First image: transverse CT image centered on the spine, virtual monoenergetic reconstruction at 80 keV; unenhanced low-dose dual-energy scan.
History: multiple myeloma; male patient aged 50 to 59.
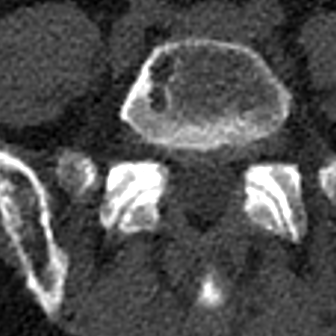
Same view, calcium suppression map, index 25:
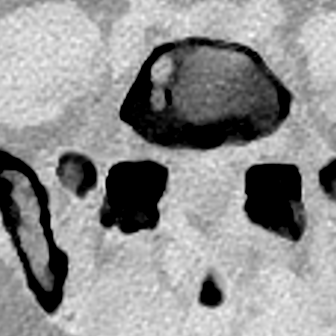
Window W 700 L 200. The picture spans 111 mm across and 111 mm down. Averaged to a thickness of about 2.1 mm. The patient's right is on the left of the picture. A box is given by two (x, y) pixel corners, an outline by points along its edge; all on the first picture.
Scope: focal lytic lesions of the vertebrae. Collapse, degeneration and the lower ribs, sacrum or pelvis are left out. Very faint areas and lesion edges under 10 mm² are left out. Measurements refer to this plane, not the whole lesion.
Lumbar spine.
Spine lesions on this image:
Lytic lesion, 8 x 5 mm, at (150, 87)-(164, 110). 9 x 7 mm lytic lesion, at (151, 58)-(173, 80).
Total: two lytic lesions.